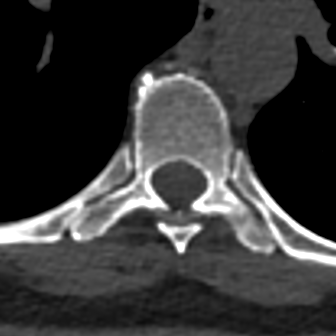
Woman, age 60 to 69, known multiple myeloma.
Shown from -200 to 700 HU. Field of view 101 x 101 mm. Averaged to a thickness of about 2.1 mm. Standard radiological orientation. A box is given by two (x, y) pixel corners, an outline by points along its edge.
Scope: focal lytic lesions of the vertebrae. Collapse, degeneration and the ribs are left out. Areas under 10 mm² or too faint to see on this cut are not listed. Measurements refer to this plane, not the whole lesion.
Transverse CT image centered on the spine, conventional reconstruction; low-dose technique without contrast.
The slice lies in the thoracic spine.
The slice cuts parts of T7 and T8.
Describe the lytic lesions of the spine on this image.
No lytic lesion is recorded on this cut.